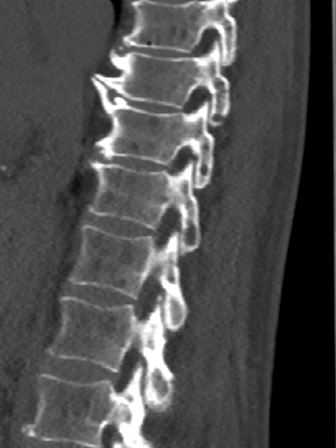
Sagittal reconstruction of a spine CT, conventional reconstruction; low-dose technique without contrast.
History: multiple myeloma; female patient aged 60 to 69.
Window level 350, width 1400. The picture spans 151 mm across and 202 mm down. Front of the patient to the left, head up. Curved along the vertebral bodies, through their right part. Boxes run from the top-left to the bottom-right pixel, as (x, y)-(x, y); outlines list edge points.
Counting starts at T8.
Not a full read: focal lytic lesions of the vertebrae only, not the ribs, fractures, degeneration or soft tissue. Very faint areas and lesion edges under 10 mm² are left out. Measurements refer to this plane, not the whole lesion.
The image shows T8 to L2.
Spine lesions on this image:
| Finding | Size | Location |
|---|---|---|
| osteolytic lesion | 7 by 3 mm | (168, 26)-(175, 40) |
| osteolytic lesion | 5 by 3 mm | (180, 30)-(187, 39) |
| osteolytic lesion | 5 by 3 mm | (106, 193)-(113, 203) |
| osteolytic lesion | 6 by 4 mm | (92, 260)-(100, 271) |
| osteolytic lesion | 6 by 3 mm | (114, 280)-(125, 287) |
| osteolytic lesion | 8 by 6 mm | (118, 250)-(133, 263) |